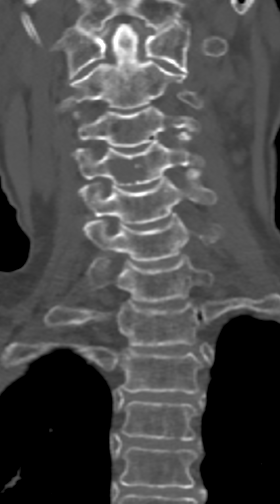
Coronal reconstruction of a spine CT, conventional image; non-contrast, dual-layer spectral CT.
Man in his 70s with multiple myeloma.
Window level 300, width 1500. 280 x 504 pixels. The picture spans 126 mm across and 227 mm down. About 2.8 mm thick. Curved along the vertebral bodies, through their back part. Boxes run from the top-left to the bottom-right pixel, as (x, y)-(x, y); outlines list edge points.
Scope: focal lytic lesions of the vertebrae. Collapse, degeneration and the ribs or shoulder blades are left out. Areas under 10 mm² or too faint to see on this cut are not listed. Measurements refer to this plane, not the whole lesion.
Levels shown: C1 to T5.
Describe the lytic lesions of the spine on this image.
| Finding | Size | Location |
|---|---|---|
| osteolytic lesion | 11 by 8 mm, about 30 HU inside | (112, 122)-(132, 141) |
| osteolytic lesion | 18 by 11 mm, about 70 HU inside | (107, 158)-(144, 182) |
| osteolytic lesion | 15 by 9 mm, about 80 HU inside | outline (144, 197) (150, 197) (158, 203) (146, 216) (141, 215) (136, 209) (126, 205) (126, 200) (128, 200) (131, 205) (136, 202) (141, 204) |
| osteolytic lesion | 12 by 8 mm, about 50 HU inside | (137, 237)-(160, 253) |
| osteolytic lesion | 10 by 9 mm, about 30 HU inside | (145, 276)-(165, 295) |